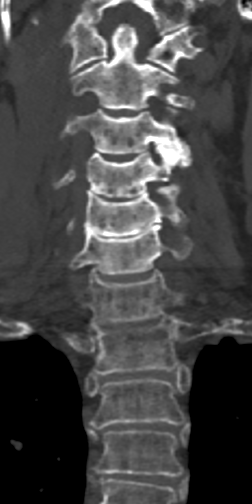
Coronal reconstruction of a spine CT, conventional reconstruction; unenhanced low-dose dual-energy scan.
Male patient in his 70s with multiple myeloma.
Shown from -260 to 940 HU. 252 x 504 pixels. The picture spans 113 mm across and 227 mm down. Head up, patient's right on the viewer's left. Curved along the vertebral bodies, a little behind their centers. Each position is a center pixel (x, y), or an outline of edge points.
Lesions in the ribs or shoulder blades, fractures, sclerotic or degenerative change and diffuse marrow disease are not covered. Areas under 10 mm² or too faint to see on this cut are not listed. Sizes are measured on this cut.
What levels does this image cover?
Levels shown: C1 to T4.
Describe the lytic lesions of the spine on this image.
- 6 x 2 mm focal lytic lesion, at center (95, 123).
- 6 x 3 mm focal lytic lesion, at center (137, 246).
- 9 x 5 mm focal lytic lesion, at center (158, 334).
- Partly shown focal lytic lesion, at center (161, 500).